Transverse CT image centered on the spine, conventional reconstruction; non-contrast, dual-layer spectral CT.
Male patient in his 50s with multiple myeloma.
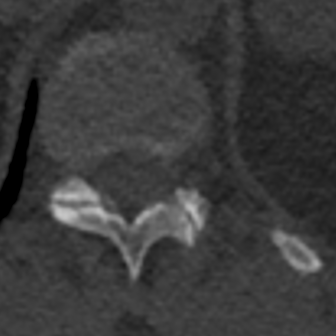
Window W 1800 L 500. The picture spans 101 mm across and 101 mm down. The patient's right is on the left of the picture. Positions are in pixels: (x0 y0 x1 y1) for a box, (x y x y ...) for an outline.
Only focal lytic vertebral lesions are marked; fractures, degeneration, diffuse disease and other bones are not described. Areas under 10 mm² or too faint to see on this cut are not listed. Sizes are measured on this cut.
Region: thoracic spine.
Levels in the slice: T11 and T12.
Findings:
No lytic lesion was outlined on this cut.